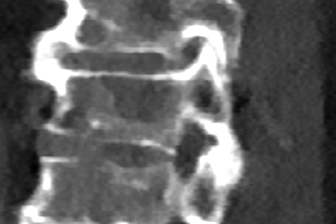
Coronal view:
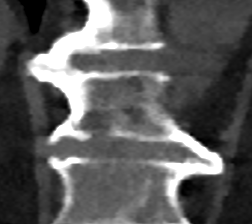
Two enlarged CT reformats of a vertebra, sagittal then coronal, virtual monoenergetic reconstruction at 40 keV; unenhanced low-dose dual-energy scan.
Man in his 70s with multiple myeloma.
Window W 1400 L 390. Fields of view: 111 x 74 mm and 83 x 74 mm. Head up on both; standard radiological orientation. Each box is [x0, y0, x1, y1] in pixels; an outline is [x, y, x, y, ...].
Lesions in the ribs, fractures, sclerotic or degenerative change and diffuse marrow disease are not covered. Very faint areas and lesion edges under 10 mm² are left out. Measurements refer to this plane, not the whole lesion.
Thoracic spine.
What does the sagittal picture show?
Focal lytic lesion, 9 x 7 mm, at [81, 19, 103, 43].
Focal lytic lesion, partly visible, at [137, 0, 175, 27].
Focal lytic lesion, 10 x 8 mm, at [61, 101, 86, 130].
Focal lytic lesion, 10 x 4 mm, at [87, 206, 118, 217].
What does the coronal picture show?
- Focal lytic lesion, partly visible, at [111, 0, 127, 9].
- Focal lytic lesion, 10 x 7 mm, at [83, 109, 109, 131].
- Focal lytic lesion, 6 x 5 mm, seen as 2 separate areas, of which the first was measured, [124, 106, 141, 122] and [128, 76, 141, 90].
- Focal lytic lesion, 12 x 7 mm, at [136, 191, 171, 211].
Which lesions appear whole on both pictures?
Sagittal [61, 101, 86, 130] matches coronal [83, 109, 109, 131]; AP 8 mm, transverse 9 mm, craniocaudal 10 mm.